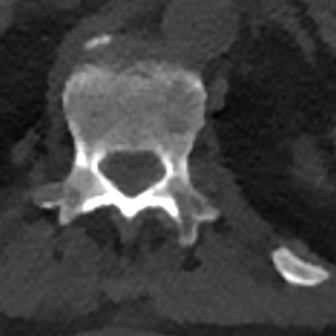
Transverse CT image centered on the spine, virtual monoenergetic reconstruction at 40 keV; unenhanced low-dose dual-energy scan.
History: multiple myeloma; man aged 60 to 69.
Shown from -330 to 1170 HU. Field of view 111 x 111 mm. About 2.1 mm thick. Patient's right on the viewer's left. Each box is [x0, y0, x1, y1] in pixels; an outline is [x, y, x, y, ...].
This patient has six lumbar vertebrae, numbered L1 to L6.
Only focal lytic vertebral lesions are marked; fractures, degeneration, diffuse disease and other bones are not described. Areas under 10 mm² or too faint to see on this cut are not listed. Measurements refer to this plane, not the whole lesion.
Lumbar spine.
The vertebra's cross-section is at [34, 64, 217, 244].
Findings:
No lytic lesion was outlined on this cut.